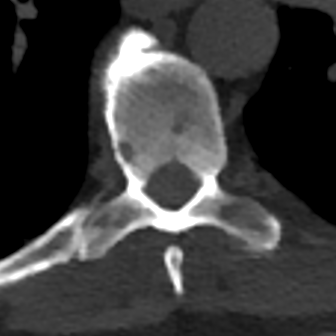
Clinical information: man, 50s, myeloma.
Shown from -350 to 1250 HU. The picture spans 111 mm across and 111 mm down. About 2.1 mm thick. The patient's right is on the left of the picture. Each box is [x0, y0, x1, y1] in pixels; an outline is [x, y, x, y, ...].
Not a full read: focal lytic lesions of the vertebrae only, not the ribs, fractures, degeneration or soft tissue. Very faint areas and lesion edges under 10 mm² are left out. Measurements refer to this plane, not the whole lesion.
Axial CT slice, enlarged on the vertebra, monoenergetic 40 keV image; low-dose technique without contrast.
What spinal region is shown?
The slice lies in the thoracic spine.
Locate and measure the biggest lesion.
6 x 4 mm lytic lesion, at [120, 143, 133, 160].
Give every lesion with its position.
- 6 x 4 mm lytic lesion, at [120, 143, 133, 160].
- 4 x 3 mm lytic lesion, at [172, 122, 182, 133].